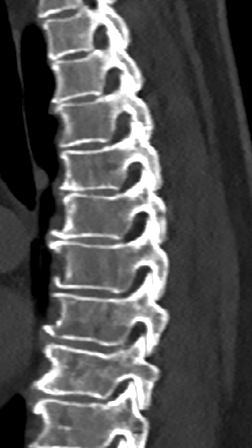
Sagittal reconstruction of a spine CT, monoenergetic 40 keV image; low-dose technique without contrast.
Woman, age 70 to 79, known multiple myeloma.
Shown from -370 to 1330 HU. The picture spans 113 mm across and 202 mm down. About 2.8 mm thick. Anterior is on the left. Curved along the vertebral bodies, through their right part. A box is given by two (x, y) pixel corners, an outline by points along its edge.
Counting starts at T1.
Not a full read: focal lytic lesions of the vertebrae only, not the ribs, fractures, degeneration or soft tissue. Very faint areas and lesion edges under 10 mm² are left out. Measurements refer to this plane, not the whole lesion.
The image shows T1 to T10.
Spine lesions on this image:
| Label | Size on this cut | Position |
|---|---|---|
| osteolytic lesion | 19 by 13 mm | outline (78, 197) (88, 199) (89, 203) (103, 218) (100, 232) (96, 230) (94, 232) (90, 230) (86, 232) (77, 231) (73, 217) (77, 213) (79, 207) (77, 202) |
| osteolytic lesion | 5 by 3 mm | (98, 360)-(108, 366) |
| osteolytic lesion | 7 by 5 mm | (59, 411)-(72, 424) |